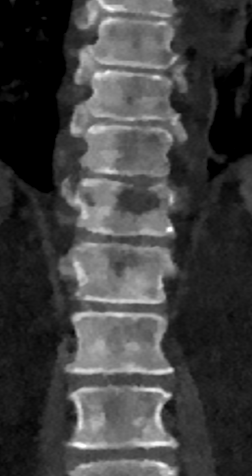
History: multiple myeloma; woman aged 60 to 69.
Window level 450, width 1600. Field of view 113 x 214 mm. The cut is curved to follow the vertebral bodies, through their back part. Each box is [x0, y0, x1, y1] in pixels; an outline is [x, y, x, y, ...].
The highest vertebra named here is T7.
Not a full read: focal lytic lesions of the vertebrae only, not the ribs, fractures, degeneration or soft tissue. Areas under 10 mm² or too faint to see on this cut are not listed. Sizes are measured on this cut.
Spine CT, coronal reformat, virtual monoenergetic reconstruction at 40 keV; non-contrast, dual-layer spectral CT.
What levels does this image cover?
Vertebrae in view: T7 to L3.
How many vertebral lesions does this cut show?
Four lytic lesions.
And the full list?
- 0.5 x 0.4 cm lytic lesion, at [155, 34, 163, 44].
- 0.5 x 0.4 cm lytic lesion, at [149, 134, 158, 142].
- 0.6 x 0.3 cm lytic lesion, at [84, 193, 93, 205].
- 2.0 x 1.4 cm lytic lesion, at [116, 184, 159, 214].